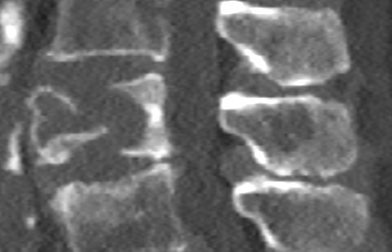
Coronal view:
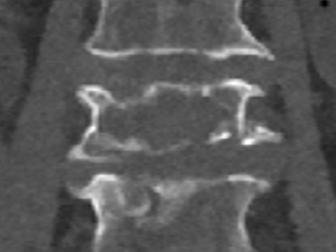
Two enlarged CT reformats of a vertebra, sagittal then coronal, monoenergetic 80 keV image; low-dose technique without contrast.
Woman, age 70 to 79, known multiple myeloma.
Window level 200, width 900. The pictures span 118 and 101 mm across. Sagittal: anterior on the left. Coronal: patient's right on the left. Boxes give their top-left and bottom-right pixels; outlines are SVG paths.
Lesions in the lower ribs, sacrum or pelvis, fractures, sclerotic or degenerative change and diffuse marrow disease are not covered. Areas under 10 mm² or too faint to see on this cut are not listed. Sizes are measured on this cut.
The pictures show the lumbar spine.
The pictures are centered on L3. Neighbors in view: L2 and L4.
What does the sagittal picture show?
Focal lytic lesion, partly visible, outline M137 0H145L146 6L154 10V23L160 27V41L157 43L148 37V27L142 22V14L135 5Z.
Focal lytic lesion, 33 mm, outline M68 86H104L120 94L144 113L140 136L131 141L98 140L109 131V123L103 122L94 123L89 130L52 133L43 140L41 125L49 124L54 118L44 113L47 105L39 101V97L54 99L58 109L68 110L73 116L83 113L80 101L70 95Z.
Focal lytic lesion, 17 mm, at x1=262 y1=108 x2=313 y2=151.
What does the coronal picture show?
- Focal lytic lesion, partly visible, at x1=108 y1=0 x2=156 y2=49.
- Focal lytic lesion, 47 mm, outline M223 89L234 92L237 111L220 120L206 140L148 142L142 132L120 140L110 132H98V143L120 154L111 158L92 154V134L98 132V118L109 107L132 114L142 107L146 113L154 98L167 91L185 97H209Z.
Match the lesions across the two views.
Sagittal x1=38 y1=86 x2=144 y2=141 matches coronal x1=92 y1=89 x2=237 y2=158; AP 32 mm, transverse 44 mm, craniocaudal 21 mm.